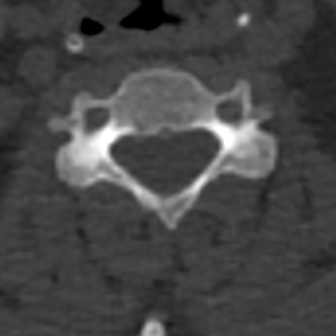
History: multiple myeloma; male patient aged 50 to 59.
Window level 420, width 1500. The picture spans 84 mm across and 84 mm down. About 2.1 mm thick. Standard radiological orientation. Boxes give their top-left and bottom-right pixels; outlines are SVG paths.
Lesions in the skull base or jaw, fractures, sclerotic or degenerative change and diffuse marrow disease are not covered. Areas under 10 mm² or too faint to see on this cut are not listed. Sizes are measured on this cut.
Axial CT slice, enlarged on the vertebra, standard (polyenergetic) image; unenhanced low-dose dual-energy scan.
Cervical spine.
Vertebra: x1=48 y1=69 x2=277 y2=227.
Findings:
No lytic lesion is recorded on this cut.